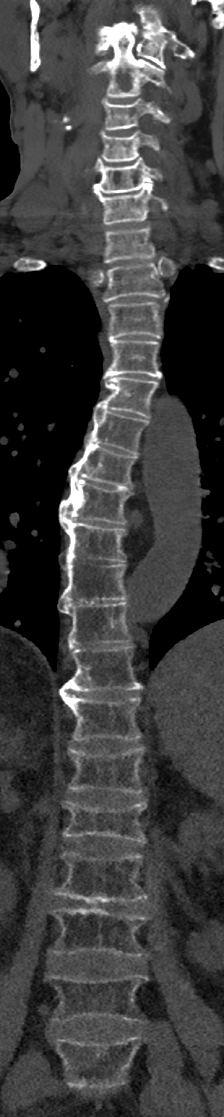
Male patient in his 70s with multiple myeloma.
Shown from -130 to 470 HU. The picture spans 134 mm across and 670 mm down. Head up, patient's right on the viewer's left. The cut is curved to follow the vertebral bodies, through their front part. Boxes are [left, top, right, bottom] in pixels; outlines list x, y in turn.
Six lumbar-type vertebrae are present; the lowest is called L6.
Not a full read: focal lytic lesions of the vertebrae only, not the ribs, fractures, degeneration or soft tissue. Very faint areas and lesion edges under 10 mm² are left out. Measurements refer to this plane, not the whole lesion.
Spine CT, coronal reformat, virtual monoenergetic reconstruction at 80 keV; low-dose, no contrast.
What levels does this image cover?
Levels shown: C1 to L6.
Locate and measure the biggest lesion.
Focal osteolytic lesion, 40 mm, outline [93, 914, 99, 918, 122, 921, 127, 927, 127, 934, 125, 936, 119, 934, 116, 928, 108, 937, 108, 945, 102, 943, 103, 937, 99, 932, 91, 947, 83, 946, 81, 943, 73, 943, 71, 947, 67, 947, 65, 937, 68, 932, 68, 924, 65, 923, 64, 917, 80, 915, 78, 920, 80, 924, 83, 918].
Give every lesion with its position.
Focal osteolytic lesion, 15 mm, at [115, 68, 133, 91].
Focal osteolytic lesion, 5 mm, at [130, 108, 137, 115].
Focal osteolytic lesion, 10 mm, at [112, 171, 121, 186].
Focal osteolytic lesion, 10 mm, at [131, 169, 140, 185].
Focal osteolytic lesion, 11 mm, seen as 2 separate areas, of which the first was measured, [111, 204, 123, 219] and [126, 199, 141, 210].
Focal osteolytic lesion, 6 mm, at [138, 234, 144, 242].
Focal osteolytic lesion, 7 mm, at [114, 271, 122, 280].
Focal osteolytic lesion, 6 mm, at [151, 284, 160, 290].
Focal osteolytic lesion, 8 mm, at [117, 309, 122, 321].
Focal osteolytic lesion, 13 mm, at [132, 384, 150, 396].
Focal osteolytic lesion, 9 mm, at [88, 452, 98, 466].
Focal osteolytic lesion, 8 mm, seen as 2 separate areas, of which the first was measured, [101, 494, 111, 506] and [89, 490, 97, 500].
Focal osteolytic lesion, 20 mm, outline [91, 532, 97, 533, 96, 539, 99, 544, 104, 535, 114, 536, 114, 542, 112, 544, 109, 544, 106, 548, 102, 547, 99, 544, 97, 546, 100, 549, 96, 554, 85, 552, 84, 550, 89, 546, 89, 536].
Focal osteolytic lesion, 25 mm, seen as 2 separate areas, of which the first was measured, outline [88, 565, 98, 566, 98, 572, 104, 575, 103, 582, 105, 585, 101, 596, 96, 593, 88, 598, 83, 591, 77, 590, 77, 586, 73, 582, 73, 567] and outline [85, 607, 96, 610, 101, 608, 106, 621, 101, 626, 103, 633, 98, 634, 94, 631, 90, 638, 80, 641, 76, 625, 78, 622, 78, 612, 81, 608].
Focal osteolytic lesion, 7 mm, at [114, 607, 120, 618].
Focal osteolytic lesion, 17 mm, outline [84, 652, 98, 654, 100, 656, 101, 660, 97, 664, 98, 674, 95, 677, 92, 677, 89, 674, 89, 670, 92, 668, 92, 665, 81, 662, 79, 658].
Focal osteolytic lesion, 14 mm, at [110, 669, 130, 685].
Focal osteolytic lesion, 18 mm, at [83, 709, 111, 726].
Focal osteolytic lesion, 22 mm, outline [96, 760, 106, 760, 107, 762, 95, 763, 96, 773, 98, 776, 95, 779, 95, 784, 80, 784, 79, 780, 81, 777, 85, 776, 83, 773, 83, 769, 86, 767, 86, 765, 89, 764, 89, 762, 94, 762].
Focal osteolytic lesion, 13 mm, at [116, 755, 135, 772].
Focal osteolytic lesion, 7 mm, at [106, 864, 115, 873].
Focal osteolytic lesion, 40 mm, outline [93, 914, 99, 918, 122, 921, 127, 927, 127, 934, 125, 936, 119, 934, 116, 928, 108, 937, 108, 945, 102, 943, 103, 937, 99, 932, 91, 947, 83, 946, 81, 943, 73, 943, 71, 947, 67, 947, 65, 937, 68, 932, 68, 924, 65, 923, 64, 917, 80, 915, 78, 920, 80, 924, 83, 918].
Focal osteolytic lesion, 27 mm, outline [60, 980, 68, 983, 68, 988, 76, 996, 83, 994, 84, 984, 93, 984, 94, 985, 91, 988, 93, 991, 95, 991, 100, 986, 100, 990, 96, 994, 96, 997, 90, 999, 90, 1005, 87, 1007, 87, 1010, 74, 1011, 65, 1001, 66, 997, 63, 988, 57, 982].
Focal osteolytic lesion, 36 mm, outline [128, 1044, 130, 1047, 127, 1049, 127, 1052, 122, 1051, 118, 1056, 119, 1058, 116, 1060, 116, 1064, 120, 1066, 118, 1071, 115, 1071, 110, 1076, 104, 1076, 100, 1078, 96, 1075, 93, 1075, 90, 1078, 86, 1078, 79, 1074, 82, 1071, 93, 1070, 96, 1067, 104, 1067, 105, 1065, 99, 1062, 101, 1060, 105, 1060, 104, 1055, 108, 1056, 112, 1047, 122, 1049].